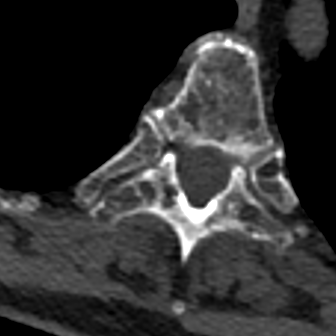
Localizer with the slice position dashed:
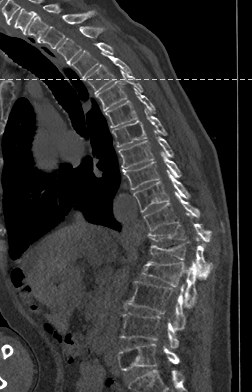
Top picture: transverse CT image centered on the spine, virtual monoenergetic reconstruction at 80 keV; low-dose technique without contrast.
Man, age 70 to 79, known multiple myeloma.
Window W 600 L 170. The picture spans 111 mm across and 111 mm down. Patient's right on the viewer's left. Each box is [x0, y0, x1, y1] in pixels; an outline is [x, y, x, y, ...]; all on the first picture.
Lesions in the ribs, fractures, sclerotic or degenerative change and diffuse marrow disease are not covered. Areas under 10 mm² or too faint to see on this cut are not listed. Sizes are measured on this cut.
Levels in the slice: T4 and T5.
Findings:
[{"label": "osteolytic lesion", "size": "13 x 9 mm", "location": "in 3 parts (size of the first), [221, 54, 251, 90], [179, 96, 200, 130] and [200, 87, 216, 108]"},
{"label": "osteolytic lesion", "size": "5 x 4 mm", "location": "[244, 119, 257, 130]"}]